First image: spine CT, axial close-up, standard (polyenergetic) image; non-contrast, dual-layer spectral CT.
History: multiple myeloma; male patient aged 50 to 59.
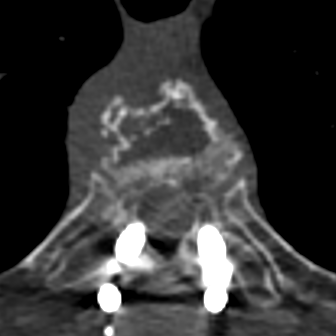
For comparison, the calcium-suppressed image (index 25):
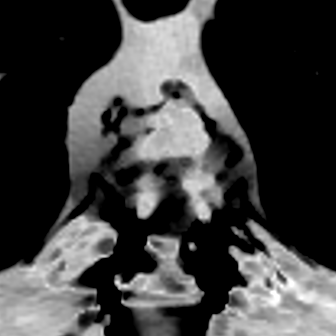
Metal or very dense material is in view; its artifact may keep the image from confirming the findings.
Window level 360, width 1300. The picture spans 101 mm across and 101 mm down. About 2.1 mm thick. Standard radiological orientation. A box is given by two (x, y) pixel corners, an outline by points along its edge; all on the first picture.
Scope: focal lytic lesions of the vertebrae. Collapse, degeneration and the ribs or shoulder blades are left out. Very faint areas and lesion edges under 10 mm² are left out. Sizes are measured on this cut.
The slice lies in the thoracic spine.
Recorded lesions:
| Label | Size on this cut | Position |
|---|---|---|
| osteolytic lesion | 2.0 x 1.6 cm | (144, 103)-(207, 155) |